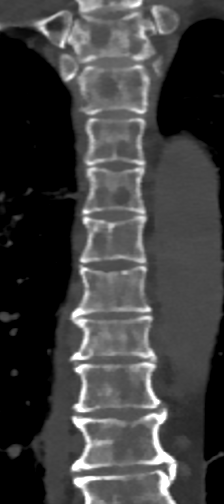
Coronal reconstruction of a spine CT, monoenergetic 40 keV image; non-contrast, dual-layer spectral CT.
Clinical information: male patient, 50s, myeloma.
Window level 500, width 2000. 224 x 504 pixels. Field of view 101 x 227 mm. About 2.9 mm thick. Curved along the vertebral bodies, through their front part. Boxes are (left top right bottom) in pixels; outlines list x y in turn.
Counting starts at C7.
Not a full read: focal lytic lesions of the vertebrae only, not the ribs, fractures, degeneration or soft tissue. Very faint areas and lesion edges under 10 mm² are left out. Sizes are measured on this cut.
Vertebrae in view: C7 to T10.
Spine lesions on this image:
| Finding | Size | Location |
|---|---|---|
| lytic lesion | 11 x 8 mm | seen as 2 separate areas, of which the first was measured, outline (92 25 109 27 109 37 107 42 101 47 94 46 91 41) and (128 35 144 53) |
| lytic lesion | 22 x 14 mm | seen as 2 separate areas, of which the first was measured, outline (133 71 137 71 141 78 141 83 137 87 140 89 140 102 132 100 133 96 124 90 127 87 124 84 125 81 123 79 115 81 117 91 111 98 101 95 98 91 96 86 100 81 100 74 102 72 111 72 113 75 112 77 114 78 116 75 130 75) and (83 93 90 104) |
| lytic lesion | 24 x 14 mm | seen as 2 separate areas, of which the first was measured, outline (134 122 137 123 138 127 133 145 137 150 137 155 135 157 117 155 117 145 115 143 113 143 108 150 109 156 95 155 96 149 100 148 103 144 101 141 106 143 112 143 114 140 128 141 131 137 129 127) and (92 122 120 139) |
| lytic lesion | 16 x 9 mm | outline (101 186 104 186 109 194 114 193 120 186 123 186 129 192 130 197 126 204 115 204 111 202 100 206 96 199 96 190) |
| lytic lesion | 23 x 14 mm | outline (134 222 137 223 135 228 135 235 137 238 133 243 132 253 106 252 105 254 100 254 94 248 93 240 97 233 102 232 105 238 105 245 103 248 107 251 113 250 114 239 111 233 112 230 116 226 124 226) |
| lytic lesion | 7 x 4 mm | (88 277 97 290) |
| lytic lesion | 6 x 4 mm | (89 322 99 335) |
| lytic lesion | 10 x 4 mm | (126 328 135 349) |
| lytic lesion | 29 x 16 mm | outline (122 364 128 364 128 377 126 380 131 385 136 386 140 382 143 382 144 388 141 394 145 400 144 403 134 403 122 399 120 397 121 391 113 389 108 381 87 381 87 374 92 368 102 368 107 372 113 372 120 368) |
| lytic lesion | 21 x 15 mm | outline (139 424 149 430 146 433 149 437 143 436 139 438 141 446 147 448 147 451 143 453 143 456 140 459 134 459 133 451 128 449 124 454 123 459 120 461 114 460 113 456 115 450 113 444 122 438 121 429 125 427 134 428) |
| lytic lesion | partly visible | outline (117 480 135 480 144 486 139 495 131 496 133 503 121 503 117 500 120 497 119 494 114 494 111 498 111 503 106 503 100 498 98 491 89 486 90 482 113 482) |